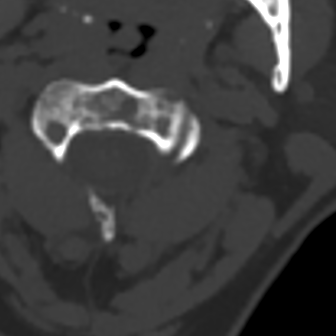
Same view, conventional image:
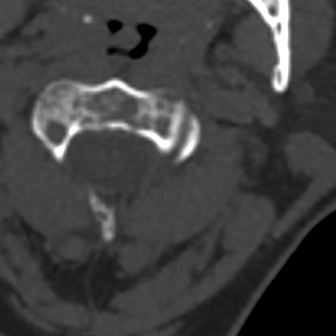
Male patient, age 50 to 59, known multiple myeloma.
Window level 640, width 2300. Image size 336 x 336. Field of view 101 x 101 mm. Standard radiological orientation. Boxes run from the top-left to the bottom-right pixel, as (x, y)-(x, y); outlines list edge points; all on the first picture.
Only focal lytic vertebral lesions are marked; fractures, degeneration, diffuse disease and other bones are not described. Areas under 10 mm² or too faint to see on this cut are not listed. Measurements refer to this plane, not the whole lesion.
First image: spine CT, axial close-up, virtual monoenergetic reconstruction at 40 keV; low-dose technique without contrast.
Levels in the slice: C1 and C2.
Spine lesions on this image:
Focal osteolytic lesion, 7 x 5 mm, at (47, 121)-(65, 142). 11 x 7 mm focal osteolytic lesion, at (104, 98)-(137, 122). Focal osteolytic lesion, 5 x 3 mm, at (157, 117)-(168, 132).
In all, three focal osteolytic lesions on this image. The largest measures 11 x 7 mm.